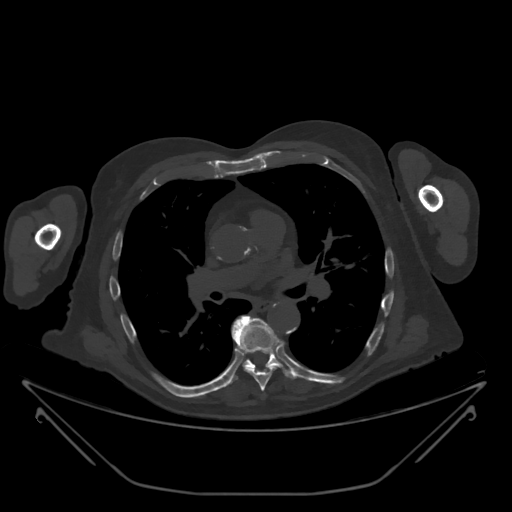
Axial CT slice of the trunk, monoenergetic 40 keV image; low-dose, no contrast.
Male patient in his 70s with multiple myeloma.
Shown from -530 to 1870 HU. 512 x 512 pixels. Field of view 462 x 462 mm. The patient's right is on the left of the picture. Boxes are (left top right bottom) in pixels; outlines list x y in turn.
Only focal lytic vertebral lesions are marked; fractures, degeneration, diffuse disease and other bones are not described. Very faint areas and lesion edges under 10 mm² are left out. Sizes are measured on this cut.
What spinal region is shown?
The slice lies in the thoracic spine.
Vertebra: (232 316 276 390).
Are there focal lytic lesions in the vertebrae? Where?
No lytic lesion was outlined on this cut.